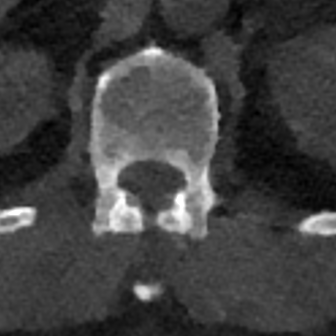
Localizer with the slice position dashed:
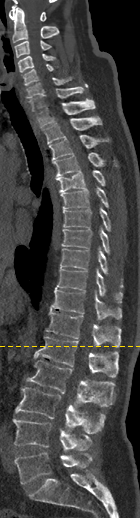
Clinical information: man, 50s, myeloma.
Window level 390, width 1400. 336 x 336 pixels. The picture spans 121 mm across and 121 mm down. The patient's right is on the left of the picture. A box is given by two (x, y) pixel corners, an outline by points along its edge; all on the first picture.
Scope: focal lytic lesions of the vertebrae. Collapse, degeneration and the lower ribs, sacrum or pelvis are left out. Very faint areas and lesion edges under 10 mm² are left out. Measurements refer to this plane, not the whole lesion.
First image: spine CT, axial close-up, virtual monoenergetic reconstruction at 40 keV; non-contrast, dual-layer spectral CT.
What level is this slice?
The slice cuts parts of T12 and L1.
Vertebra: (90, 47)-(219, 236).
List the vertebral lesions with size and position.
No lytic lesion was outlined on this cut.